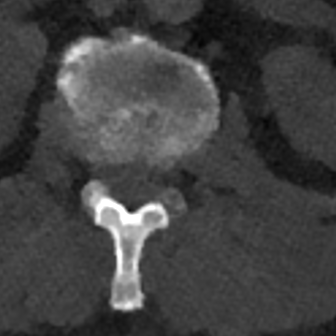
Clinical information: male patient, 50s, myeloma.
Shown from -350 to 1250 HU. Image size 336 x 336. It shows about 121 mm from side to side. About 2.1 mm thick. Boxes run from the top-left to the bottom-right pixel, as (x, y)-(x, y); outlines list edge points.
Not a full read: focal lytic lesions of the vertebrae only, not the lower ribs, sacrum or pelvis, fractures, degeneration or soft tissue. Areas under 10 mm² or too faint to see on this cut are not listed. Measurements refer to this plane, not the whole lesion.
Axial CT slice, enlarged on the vertebra, monoenergetic 40 keV image; unenhanced low-dose dual-energy scan.
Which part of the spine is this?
The slice lies in the lumbar spine.
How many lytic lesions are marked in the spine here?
No lytic lesion is recorded on this cut.